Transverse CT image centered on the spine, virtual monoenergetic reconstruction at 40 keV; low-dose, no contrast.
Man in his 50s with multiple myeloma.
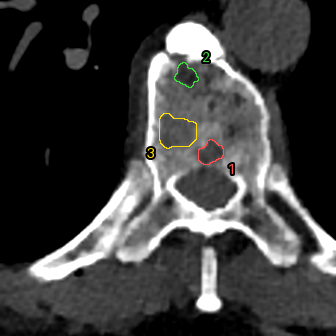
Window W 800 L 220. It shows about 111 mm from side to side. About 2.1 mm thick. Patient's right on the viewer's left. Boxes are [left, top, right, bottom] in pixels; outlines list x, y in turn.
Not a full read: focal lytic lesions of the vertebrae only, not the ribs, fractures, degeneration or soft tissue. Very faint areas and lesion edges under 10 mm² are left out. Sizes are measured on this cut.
Thoracic spine.
The vertebra's cross-section is at [116, 31, 298, 263].
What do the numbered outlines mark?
1. Focal osteolytic lesion, 8 mm, at [199, 140, 222, 163].
2. Focal osteolytic lesion, 8 mm, at [175, 63, 197, 86].
3. Focal osteolytic lesion, 13 mm, at [160, 114, 195, 147].